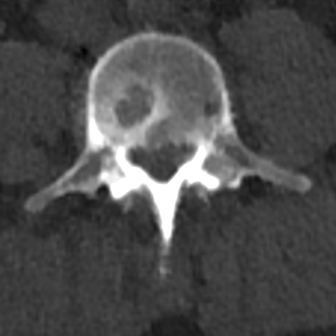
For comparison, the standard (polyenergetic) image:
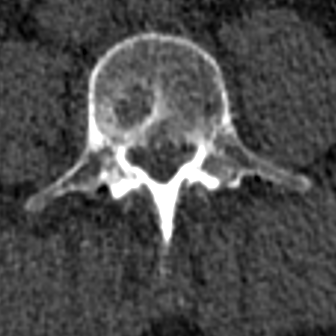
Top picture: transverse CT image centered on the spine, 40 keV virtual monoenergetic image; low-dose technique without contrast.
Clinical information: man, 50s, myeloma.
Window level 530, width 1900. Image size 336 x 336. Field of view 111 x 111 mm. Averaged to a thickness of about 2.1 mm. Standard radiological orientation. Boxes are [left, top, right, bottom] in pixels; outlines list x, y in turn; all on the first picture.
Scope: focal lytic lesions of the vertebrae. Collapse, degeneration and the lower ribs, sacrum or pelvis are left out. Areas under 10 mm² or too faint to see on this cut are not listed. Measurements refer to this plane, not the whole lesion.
The slice lies in the lumbar spine.
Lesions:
1.4 x 0.6 cm osteolytic lesion, outline [102, 149, 104, 151, 100, 156, 99, 171, 82, 181, 75, 180, 77, 171, 88, 163, 89, 156]. 0.5 x 0.4 cm osteolytic lesion, at [204, 102, 218, 114]. Osteolytic lesion, 0.9 x 0.4 cm, at [225, 146, 248, 166].
In all, three osteolytic lesions on this image. Largest: 1.4 x 0.6 cm.